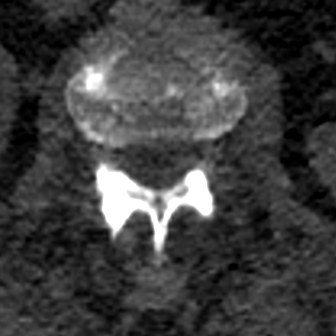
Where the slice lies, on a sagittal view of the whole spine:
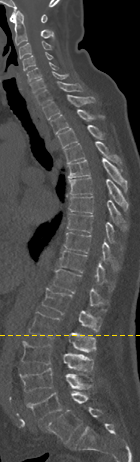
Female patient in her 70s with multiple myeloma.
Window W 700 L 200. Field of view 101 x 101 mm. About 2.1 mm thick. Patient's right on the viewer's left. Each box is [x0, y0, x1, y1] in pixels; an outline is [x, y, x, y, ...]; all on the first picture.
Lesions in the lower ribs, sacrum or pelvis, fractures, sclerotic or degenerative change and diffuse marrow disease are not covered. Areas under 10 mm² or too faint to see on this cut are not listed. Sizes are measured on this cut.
First image: transverse CT image centered on the spine, conventional reconstruction; non-contrast, dual-layer spectral CT.
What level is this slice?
This is L1.
Vertebra: [64, 54, 244, 255].
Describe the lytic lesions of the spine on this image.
No lytic lesion is recorded on this cut.